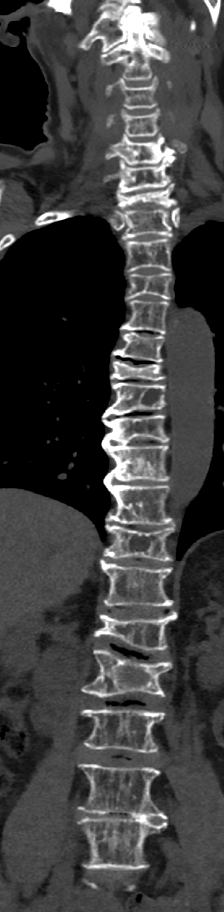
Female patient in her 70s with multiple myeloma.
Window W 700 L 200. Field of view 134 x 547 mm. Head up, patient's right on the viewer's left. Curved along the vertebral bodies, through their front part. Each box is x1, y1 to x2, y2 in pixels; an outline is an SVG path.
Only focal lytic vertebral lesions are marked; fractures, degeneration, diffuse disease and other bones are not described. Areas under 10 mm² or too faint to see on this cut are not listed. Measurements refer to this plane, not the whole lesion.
Coronal CT reformat of the spine, monoenergetic 80 keV image; low-dose technique without contrast.
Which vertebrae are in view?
Vertebrae in view: C1 to L5.
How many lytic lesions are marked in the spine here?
20 osteolytic lesions.
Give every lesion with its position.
1.4 x 0.6 cm osteolytic lesion, at x1=122 y1=51 x2=142 y2=64.
0.6 x 0.3 cm osteolytic lesion, at x1=146 y1=124 x2=151 y2=131.
0.9 x 0.8 cm osteolytic lesion, at x1=138 y1=147 x2=151 y2=159.
1.6 x 0.9 cm osteolytic lesion, at x1=130 y1=171 x2=154 y2=185.
1.1 x 0.6 cm osteolytic lesion, at x1=152 y1=214 x2=164 y2=229.
1.1 x 0.8 cm osteolytic lesion, in 2 parts (size of the first), x1=155 y1=247 x2=167 y2=265 and x1=133 y1=250 x2=148 y2=264.
1.0 x 0.6 cm osteolytic lesion, in 2 parts (size of the first), x1=149 y1=282 x2=163 y2=292 and x1=135 y1=278 x2=145 y2=291.
1.3 x 0.6 cm osteolytic lesion, in 2 parts (size of the first), x1=152 y1=306 x2=162 y2=326 and x1=141 y1=306 x2=148 y2=323.
1.4 x 0.8 cm osteolytic lesion, in 2 parts (size of the first), x1=142 y1=389 x2=161 y2=405 and x1=134 y1=389 x2=141 y2=399.
1.8 x 0.7 cm osteolytic lesion, at x1=127 y1=420 x2=156 y2=432.
1.6 x 1.3 cm osteolytic lesion, in 3 parts (size of the first), x1=125 y1=490 x2=151 y2=511, x1=144 y1=504 x2=159 y2=519 and x1=120 y1=509 x2=132 y2=519.
1.9 x 1.1 cm osteolytic lesion, in 2 parts (size of the first), x1=124 y1=534 x2=155 y2=551 and x1=154 y1=542 x2=159 y2=550.
1.4 x 0.8 cm osteolytic lesion, at x1=115 y1=574 x2=127 y2=596.
1.1 x 0.6 cm osteolytic lesion, at x1=115 y1=625 x2=133 y2=635.
1.4 x 0.8 cm osteolytic lesion, in 2 parts (size of the first), x1=146 y1=624 x2=158 y2=646 and x1=133 y1=629 x2=141 y2=643.
0.9 x 0.5 cm osteolytic lesion, at x1=105 y1=677 x2=113 y2=690.
1.9 x 1.2 cm osteolytic lesion, at x1=118 y1=665 x2=149 y2=687.
2.0 x 1.1 cm osteolytic lesion, in 2 parts (size of the first), x1=129 y1=716 x2=146 y2=748 and outline M115 714L122 720L119 722L117 726V729L115 731L116 740L113 742L118 744L121 742V739L125 737L128 744H109L113 742V739L111 734L107 730V716Z.
2.1 x 1.3 cm osteolytic lesion, in 3 parts (size of the first), x1=98 y1=773 x2=119 y2=805, x1=129 y1=771 x2=145 y2=807 and x1=123 y1=774 x2=130 y2=783.
1.8 x 1.2 cm osteolytic lesion, in 4 parts (size of the first), x1=98 y1=842 x2=122 y2=862, x1=118 y1=822 x2=124 y2=830, x1=95 y1=824 x2=104 y2=831 and x1=96 y1=834 x2=102 y2=840.